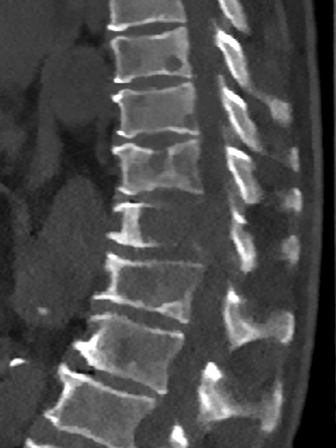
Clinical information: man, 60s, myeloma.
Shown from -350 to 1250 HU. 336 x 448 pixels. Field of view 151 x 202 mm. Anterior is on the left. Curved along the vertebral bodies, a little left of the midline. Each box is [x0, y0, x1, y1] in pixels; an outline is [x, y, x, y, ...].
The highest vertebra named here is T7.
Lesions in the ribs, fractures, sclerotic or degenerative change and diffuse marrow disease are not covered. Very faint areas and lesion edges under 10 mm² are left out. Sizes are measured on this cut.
Sagittal reconstruction of a spine CT, 40 keV virtual monoenergetic image; non-contrast, dual-layer spectral CT.
Levels shown: T7 to L2.
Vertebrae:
T7: [108, 0, 246, 30]
T8: [110, 27, 289, 122]
T9: [112, 76, 297, 169]
T10: [112, 140, 300, 209]
T11: [108, 202, 298, 270]
T12: [93, 253, 291, 349]
L1: [73, 314, 281, 430]
L2: [45, 364, 187, 447]
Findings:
| Label | Size on this cut | Position |
|---|---|---|
| focal lytic lesion | 8 x 7 mm | [165, 55, 181, 70] |
| focal lytic lesion | 12 x 9 mm | [149, 151, 168, 174] |
| focal lytic lesion | 29 x 17 mm | outline [188, 205, 198, 207, 196, 235, 191, 242, 174, 243, 158, 242, 152, 238, 143, 239, 138, 219, 145, 208, 159, 210] |
| focal lytic lesion | 18 x 15 mm | [118, 266, 155, 299] |
| focal lytic lesion | 12 x 6 mm | [116, 338, 130, 363] |